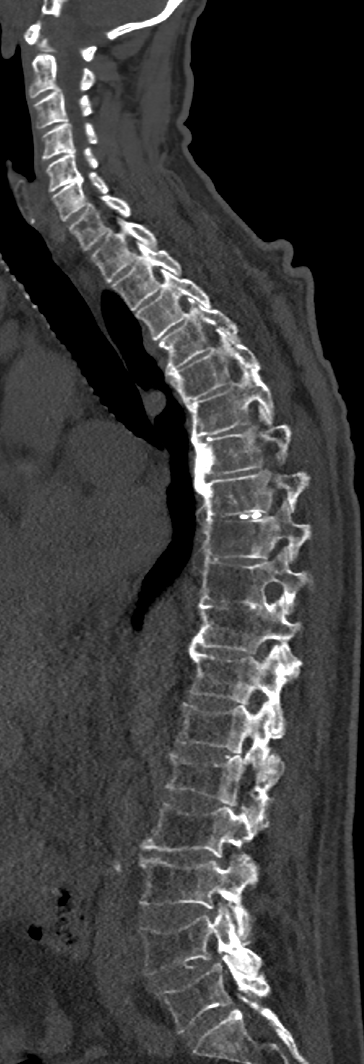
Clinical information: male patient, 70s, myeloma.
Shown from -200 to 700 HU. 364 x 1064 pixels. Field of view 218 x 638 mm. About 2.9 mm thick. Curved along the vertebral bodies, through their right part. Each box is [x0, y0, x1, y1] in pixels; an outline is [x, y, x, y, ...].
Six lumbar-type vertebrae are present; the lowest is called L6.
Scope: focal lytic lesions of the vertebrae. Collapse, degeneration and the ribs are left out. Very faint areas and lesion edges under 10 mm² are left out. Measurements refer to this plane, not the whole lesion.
Sagittal CT reformat of the spine, standard (polyenergetic) image; non-contrast, dual-layer spectral CT.
Vertebrae in view: C1 to L6.
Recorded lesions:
0.5 x 0.3 cm osteolytic lesion, at [43, 102, 47, 109]. Osteolytic lesion, 0.5 x 0.3 cm, at [61, 208, 66, 214]. 1.3 x 0.9 cm osteolytic lesion, at [77, 215, 98, 230]. 0.5 x 0.3 cm osteolytic lesion, at [83, 236, 88, 243]. Osteolytic lesion, 0.6 x 0.3 cm, at [97, 253, 104, 261]. 0.5 x 0.3 cm osteolytic lesion, at [130, 281, 135, 289]. 0.8 x 0.6 cm osteolytic lesion, at [188, 329, 198, 340]. Osteolytic lesion, 1.0 x 0.6 cm, at [213, 357, 223, 371]. Osteolytic lesion, 1.2 x 0.9 cm, at [198, 402, 214, 421]. Osteolytic lesion, 0.7 x 0.5 cm, at [221, 498, 228, 509]. Osteolytic lesion, 2.8 x 2.0 cm, in 3 parts (size of the first), outline [211, 565, 218, 565, 221, 574, 224, 572, 224, 567, 232, 567, 234, 571, 239, 570, 238, 574, 246, 577, 246, 580, 242, 582, 246, 591, 244, 598, 231, 599, 221, 593, 218, 597, 211, 597, 209, 595, 210, 589, 206, 586, 208, 582, 206, 576, 211, 571], [211, 523, 241, 548] and [253, 524, 259, 536]. Osteolytic lesion, 2.9 x 1.7 cm, outline [229, 603, 242, 604, 242, 606, 235, 609, 238, 610, 240, 614, 245, 616, 245, 620, 249, 620, 252, 624, 252, 630, 237, 630, 231, 626, 221, 626, 209, 616, 209, 611, 211, 609, 215, 612, 221, 613, 223, 611, 232, 612, 233, 611, 227, 607]. Osteolytic lesion, 0.6 x 0.4 cm, at [262, 677, 270, 683]. Osteolytic lesion, 1.4 x 0.8 cm, at [188, 719, 201, 740]. Osteolytic lesion, 1.1 x 0.7 cm, at [208, 767, 220, 782]. 1.9 x 1.1 cm osteolytic lesion, in 2 parts (size of the first), [152, 867, 169, 897] and [175, 870, 180, 875]. 1.5 x 1.2 cm osteolytic lesion, in 2 parts (size of the first), [167, 930, 190, 950] and [152, 946, 169, 965].
In all, 17 osteolytic lesions on this image.